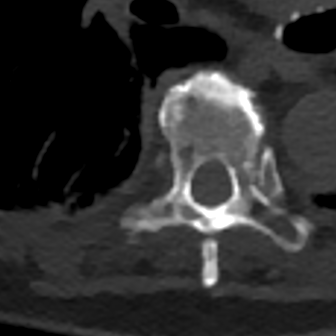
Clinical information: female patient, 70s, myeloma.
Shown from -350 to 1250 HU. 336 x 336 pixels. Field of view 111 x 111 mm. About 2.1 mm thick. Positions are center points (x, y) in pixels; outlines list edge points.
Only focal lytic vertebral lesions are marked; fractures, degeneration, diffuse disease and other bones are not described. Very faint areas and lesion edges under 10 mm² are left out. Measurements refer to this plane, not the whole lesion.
Axial CT slice, enlarged on the vertebra, virtual monoenergetic reconstruction at 40 keV; low-dose technique without contrast.
Region: thoracic spine.
Levels in the slice: T5 and T6.
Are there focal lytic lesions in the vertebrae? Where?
[{"label": "focal osteolytic lesion", "size": "6 by 5 mm", "location": "center (186, 154)"}]